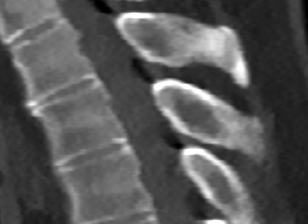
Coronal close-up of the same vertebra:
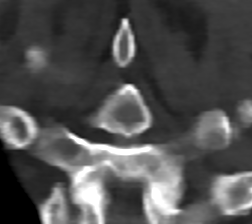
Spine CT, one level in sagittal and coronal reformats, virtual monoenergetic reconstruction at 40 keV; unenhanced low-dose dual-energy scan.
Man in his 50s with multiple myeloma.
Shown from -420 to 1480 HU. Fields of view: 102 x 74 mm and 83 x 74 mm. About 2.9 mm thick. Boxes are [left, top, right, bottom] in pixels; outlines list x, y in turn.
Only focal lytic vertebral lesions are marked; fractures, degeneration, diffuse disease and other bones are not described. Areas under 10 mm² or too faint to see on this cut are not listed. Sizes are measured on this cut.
Thoracic spine.
Centered on T4. Also in view: T2, T3, T5 and T6.
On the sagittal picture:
[{"label": "focal osteolytic lesion", "size": "16 x 7 mm", "location": "outline [192, 104, 197, 104, 209, 113, 209, 120, 217, 128, 215, 131, 206, 132, 199, 126, 183, 120, 176, 106]"}]
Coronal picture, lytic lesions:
[{"label": "focal osteolytic lesion", "size": "10 x 7 mm", "location": "[113, 105, 142, 125]"}]
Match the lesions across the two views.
The lesion at [176, 104, 217, 132] (sagittal) is the one at [113, 105, 142, 125] (coronal): 14 mm front to back, 10 mm side to side, 9 mm tall.